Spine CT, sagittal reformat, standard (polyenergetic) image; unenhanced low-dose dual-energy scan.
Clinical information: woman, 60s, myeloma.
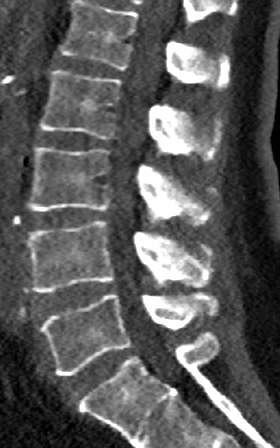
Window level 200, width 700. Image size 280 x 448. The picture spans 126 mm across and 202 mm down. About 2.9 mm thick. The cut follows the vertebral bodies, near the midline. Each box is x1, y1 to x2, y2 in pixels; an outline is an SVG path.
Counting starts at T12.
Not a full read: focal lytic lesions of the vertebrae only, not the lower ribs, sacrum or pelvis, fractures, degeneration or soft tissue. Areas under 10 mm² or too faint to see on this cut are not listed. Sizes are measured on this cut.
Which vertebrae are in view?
Levels shown: T12 to L5.
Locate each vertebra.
T12: x1=132 y1=0 x2=237 y2=21; L1: x1=60 y1=0 x2=229 y2=88; L2: x1=41 y1=70 x2=211 y2=158; L3: x1=28 y1=147 x2=209 y2=224; L4: x1=28 y1=221 x2=211 y2=292; L5: x1=41 y1=293 x2=218 y2=375
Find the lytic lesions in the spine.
No focal lytic lesion is marked on this image.